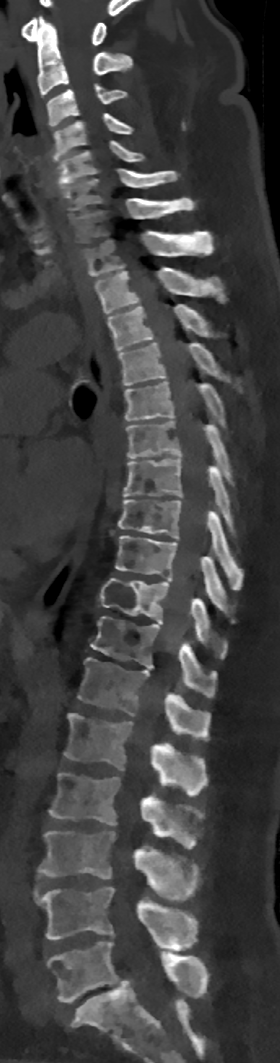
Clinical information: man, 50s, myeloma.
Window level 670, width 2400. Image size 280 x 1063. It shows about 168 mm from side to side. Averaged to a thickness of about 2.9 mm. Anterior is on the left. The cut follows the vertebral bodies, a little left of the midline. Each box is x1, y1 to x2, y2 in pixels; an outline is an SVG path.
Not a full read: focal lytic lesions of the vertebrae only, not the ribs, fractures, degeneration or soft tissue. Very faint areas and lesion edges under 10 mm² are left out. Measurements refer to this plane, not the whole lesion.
Sagittal CT reformat of the spine, monoenergetic 40 keV image; non-contrast, dual-layer spectral CT.
Vertebrae in view: C1 to L5.
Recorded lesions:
Focal lytic lesion, 0.6 x 0.4 cm, at x1=67 y1=164 x2=75 y2=172. Focal lytic lesion, 0.5 x 0.3 cm, at x1=71 y1=193 x2=76 y2=199. Focal lytic lesion, 0.7 x 0.5 cm, at x1=95 y1=259 x2=103 y2=270. 0.8 x 0.5 cm focal lytic lesion, at x1=134 y1=433 x2=144 y2=440. Focal lytic lesion, 0.6 x 0.4 cm, at x1=168 y1=430 x2=174 y2=438. Focal lytic lesion, 0.9 x 0.7 cm, seen as 2 separate areas, of which the first was measured, x1=144 y1=479 x2=155 y2=492 and x1=135 y1=475 x2=141 y2=480. 1.1 x 0.8 cm focal lytic lesion, at x1=127 y1=511 x2=142 y2=527. 0.6 x 0.4 cm focal lytic lesion, at x1=152 y1=514 x2=160 y2=520. 0.9 x 0.5 cm focal lytic lesion, at x1=124 y1=542 x2=137 y2=550. Focal lytic lesion, 0.6 x 0.5 cm, at x1=124 y1=560 x2=134 y2=568. 0.4 x 0.4 cm focal lytic lesion, at x1=162 y1=570 x2=168 y2=576. 2.0 x 1.4 cm focal lytic lesion, at x1=105 y1=583 x2=134 y2=608. 1.1 x 0.9 cm focal lytic lesion, at x1=124 y1=629 x2=139 y2=646. 1.2 x 0.9 cm focal lytic lesion, at x1=75 y1=722 x2=90 y2=740. Focal lytic lesion, 0.9 x 0.7 cm, at x1=62 y1=777 x2=75 y2=791. 1.5 x 0.8 cm focal lytic lesion, at x1=52 y1=960 x2=71 y2=980.
Summary: 16 focal lytic lesions. The largest measures 2.0 x 1.4 cm.